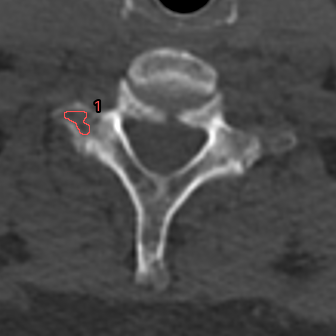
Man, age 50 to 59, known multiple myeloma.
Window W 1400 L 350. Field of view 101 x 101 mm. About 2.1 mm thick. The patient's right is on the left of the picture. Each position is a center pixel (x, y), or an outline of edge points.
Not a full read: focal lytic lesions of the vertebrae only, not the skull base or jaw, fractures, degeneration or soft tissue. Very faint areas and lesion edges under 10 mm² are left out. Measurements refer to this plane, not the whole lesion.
Transverse CT image centered on the spine, standard (polyenergetic) image; non-contrast, dual-layer spectral CT.
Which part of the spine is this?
The slice lies in the cervical spine.
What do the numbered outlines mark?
1. Focal lytic lesion, 9 x 5 mm, at center (76, 122).